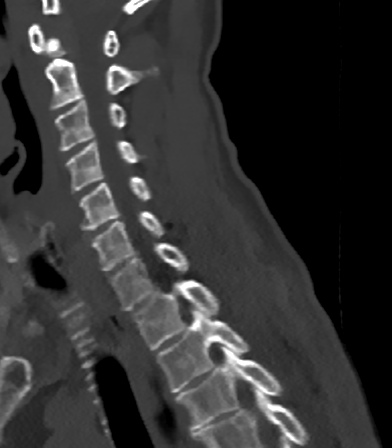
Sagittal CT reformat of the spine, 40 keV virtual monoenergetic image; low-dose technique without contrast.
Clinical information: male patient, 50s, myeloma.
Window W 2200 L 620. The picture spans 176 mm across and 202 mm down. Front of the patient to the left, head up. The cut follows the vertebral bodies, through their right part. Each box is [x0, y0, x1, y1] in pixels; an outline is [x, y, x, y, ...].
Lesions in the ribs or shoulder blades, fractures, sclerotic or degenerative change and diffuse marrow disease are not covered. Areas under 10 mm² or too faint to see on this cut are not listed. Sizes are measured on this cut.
The image shows C1 to T4.
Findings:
5 x 3 mm focal lytic lesion, at [63, 115, 72, 123].
Total: one focal lytic lesion.